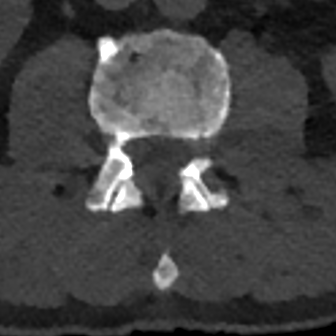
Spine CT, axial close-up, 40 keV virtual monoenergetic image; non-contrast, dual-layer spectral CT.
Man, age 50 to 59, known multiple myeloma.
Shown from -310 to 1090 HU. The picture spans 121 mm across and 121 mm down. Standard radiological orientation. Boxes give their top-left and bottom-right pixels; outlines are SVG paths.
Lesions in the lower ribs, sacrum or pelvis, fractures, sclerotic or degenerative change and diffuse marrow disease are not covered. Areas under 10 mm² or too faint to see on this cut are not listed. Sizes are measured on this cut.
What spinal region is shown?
Lumbar spine.
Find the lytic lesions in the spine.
- Focal osteolytic lesion, 0.6 x 0.4 cm, seen as 2 separate areas, of which the first was measured, x1=113 y1=92 x2=128 y2=107 and x1=110 y1=73 x2=120 y2=81.
- Focal osteolytic lesion, 0.5 x 0.4 cm, at x1=129 y1=51 x2=140 y2=62.